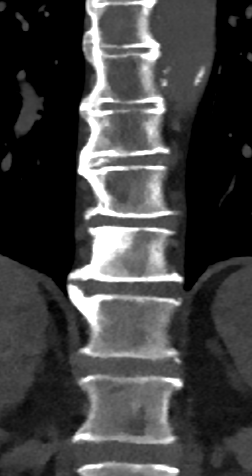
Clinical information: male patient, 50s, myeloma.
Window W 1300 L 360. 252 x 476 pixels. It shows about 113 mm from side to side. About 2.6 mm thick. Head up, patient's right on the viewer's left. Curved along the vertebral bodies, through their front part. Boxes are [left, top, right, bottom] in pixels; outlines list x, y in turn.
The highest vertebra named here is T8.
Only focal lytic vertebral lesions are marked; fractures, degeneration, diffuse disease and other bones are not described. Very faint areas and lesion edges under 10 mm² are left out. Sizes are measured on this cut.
Spine CT, coronal reformat, virtual monoenergetic reconstruction at 40 keV; low-dose technique without contrast.
Levels shown: T8 to L3.
Vertebrae:
T8: [87, 0, 157, 49]
T9: [84, 50, 161, 104]
T10: [81, 105, 166, 164]
T11: [79, 165, 173, 217]
T12: [70, 227, 180, 282]
L1: [68, 286, 178, 358]
L2: [74, 375, 182, 443]
L3: [78, 462, 177, 475]
Findings:
| Label | Size on this cut | Position |
|---|---|---|
| focal osteolytic lesion | 2.0 x 1.7 cm | outline [118, 5, 130, 5, 133, 10, 137, 37, 133, 42, 109, 43, 105, 41, 99, 26, 99, 20, 110, 6] |
| focal osteolytic lesion | 2.1 x 1.5 cm | outline [128, 56, 135, 62, 135, 73, 141, 89, 141, 94, 134, 98, 119, 97, 111, 89, 111, 85, 107, 81, 107, 72, 111, 60, 119, 61, 121, 58] |
| focal osteolytic lesion | 1.6 x 0.9 cm | outline [120, 114, 131, 116, 127, 121, 129, 125, 137, 124, 137, 132, 139, 134, 137, 140, 139, 143, 121, 140, 121, 132, 119, 129] |
| focal osteolytic lesion | 1.4 x 0.8 cm | outline [142, 406, 145, 412, 144, 418, 147, 422, 143, 428, 143, 434, 135, 435, 131, 433, 129, 424, 136, 418, 136, 413] |